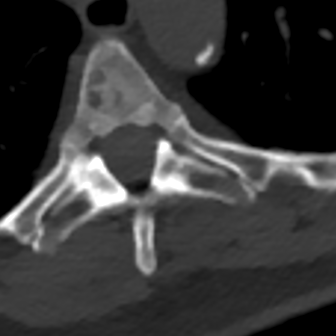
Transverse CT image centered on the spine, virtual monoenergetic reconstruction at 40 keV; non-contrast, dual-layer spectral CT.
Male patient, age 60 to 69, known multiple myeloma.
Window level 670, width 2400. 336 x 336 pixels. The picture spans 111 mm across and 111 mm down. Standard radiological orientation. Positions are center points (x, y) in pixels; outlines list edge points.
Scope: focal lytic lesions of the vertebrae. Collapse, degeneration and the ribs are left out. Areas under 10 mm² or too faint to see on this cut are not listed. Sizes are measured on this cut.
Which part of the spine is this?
The slice lies in the thoracic spine.
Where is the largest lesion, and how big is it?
Lytic lesion, 6 mm, seen as 2 separate areas, of which the first was measured, center (97, 77) and center (95, 99).